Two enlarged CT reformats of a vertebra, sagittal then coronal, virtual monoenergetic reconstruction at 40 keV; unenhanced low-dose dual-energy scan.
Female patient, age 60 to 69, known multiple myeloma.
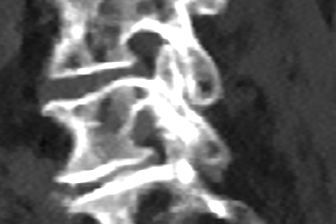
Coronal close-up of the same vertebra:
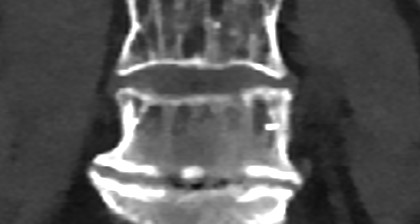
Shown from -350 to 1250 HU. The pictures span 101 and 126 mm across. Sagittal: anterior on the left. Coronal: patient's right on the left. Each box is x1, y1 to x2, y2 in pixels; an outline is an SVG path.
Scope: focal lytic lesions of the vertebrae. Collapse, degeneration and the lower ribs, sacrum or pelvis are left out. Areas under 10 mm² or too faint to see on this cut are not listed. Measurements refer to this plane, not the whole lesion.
Lumbar spine.
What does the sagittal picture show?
Focal lytic lesion, partly visible, seen as 3 separate areas, x1=98 y1=0 x2=119 y2=38, outline M89 21L95 25L91 33L93 41H102L106 46V58L103 61H95L85 39Z and x1=65 y1=55 x2=80 y2=67. 10 mm focal lytic lesion, at x1=97 y1=99 x2=122 y2=132.
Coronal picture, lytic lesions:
Focal lytic lesion, partly visible, seen as 5 separate areas, outline M187 0H223L221 17L205 15L200 21L204 31L203 49L189 57L181 51V41L191 25V14L184 9Z, outline M251 0H262L261 18L255 25L264 29L268 42L264 62L259 59L262 41L256 26L249 27L247 36L243 34V21Z, x1=132 y1=22 x2=157 y2=53, x1=135 y1=0 x2=151 y2=19 and x1=161 y1=0 x2=173 y2=16. 6 mm focal lytic lesion, seen as 2 separate areas, of which the first was measured, x1=144 y1=106 x2=160 y2=119 and x1=178 y1=106 x2=190 y2=119. 10 mm focal lytic lesion, at x1=253 y1=100 x2=268 y2=134.
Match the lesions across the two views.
Sagittal x1=97 y1=99 x2=122 y2=132 matches coronal x1=253 y1=100 x2=268 y2=134; AP 8 mm, transverse 5 mm, craniocaudal 10 mm.